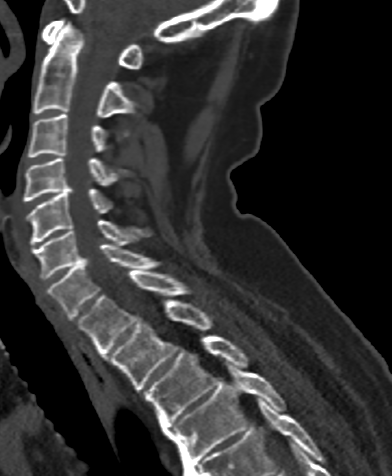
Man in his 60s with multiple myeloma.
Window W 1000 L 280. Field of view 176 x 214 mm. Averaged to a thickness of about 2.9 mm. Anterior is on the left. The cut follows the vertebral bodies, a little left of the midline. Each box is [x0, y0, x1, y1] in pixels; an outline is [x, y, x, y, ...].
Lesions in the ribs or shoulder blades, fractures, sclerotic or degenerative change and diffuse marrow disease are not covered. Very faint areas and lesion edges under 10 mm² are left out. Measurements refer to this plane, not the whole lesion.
Sagittal CT reformat of the spine, conventional reconstruction; non-contrast, dual-layer spectral CT.
Vertebrae in view: C1 to T6.
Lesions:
13 x 6 mm osteolytic lesion, at [198, 413, 212, 442]. 11 x 8 mm osteolytic lesion, at [204, 456, 227, 474].
In all, two osteolytic lesions on this image. The largest measures 13 x 6 mm.